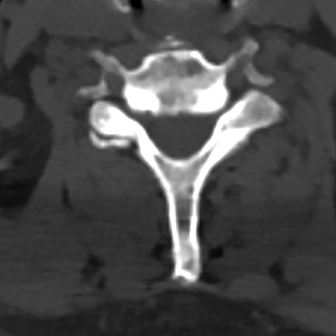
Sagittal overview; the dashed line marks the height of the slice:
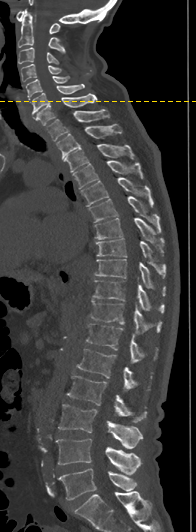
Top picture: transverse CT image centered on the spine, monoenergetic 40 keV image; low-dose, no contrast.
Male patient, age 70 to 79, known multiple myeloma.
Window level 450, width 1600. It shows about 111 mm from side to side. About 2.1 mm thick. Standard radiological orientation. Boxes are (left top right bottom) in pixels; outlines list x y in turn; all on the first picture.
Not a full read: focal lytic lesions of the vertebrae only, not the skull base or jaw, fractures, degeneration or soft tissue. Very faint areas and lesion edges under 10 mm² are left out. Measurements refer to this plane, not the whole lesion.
The slice cuts parts of C6 and C7.
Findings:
Focal osteolytic lesion, 5 x 5 mm, at (187 60 201 74).